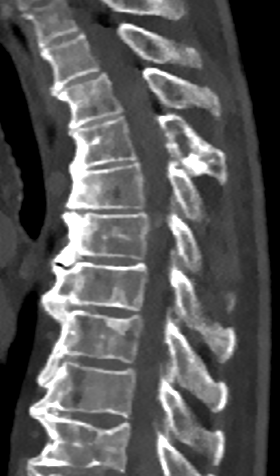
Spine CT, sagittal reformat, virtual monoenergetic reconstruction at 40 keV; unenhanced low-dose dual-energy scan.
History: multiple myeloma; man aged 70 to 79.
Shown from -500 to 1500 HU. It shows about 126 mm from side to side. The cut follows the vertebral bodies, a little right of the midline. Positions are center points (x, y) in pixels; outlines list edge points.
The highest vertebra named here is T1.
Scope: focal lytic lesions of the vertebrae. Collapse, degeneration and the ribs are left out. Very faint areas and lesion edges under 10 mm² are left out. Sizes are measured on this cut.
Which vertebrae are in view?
The image shows T1 to T10.
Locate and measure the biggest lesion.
Focal osteolytic lesion, 16 by 6 mm, at center (78, 387).
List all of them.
- Focal osteolytic lesion, 5 by 3 mm, at center (116, 191).
- Focal osteolytic lesion, 5 by 4 mm, at center (128, 335).
- Focal osteolytic lesion, 16 by 6 mm, at center (78, 387).